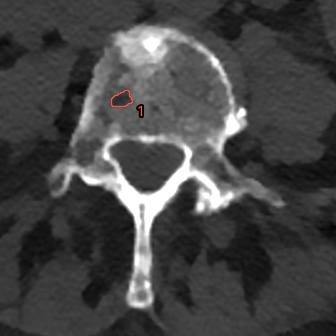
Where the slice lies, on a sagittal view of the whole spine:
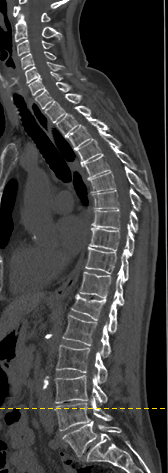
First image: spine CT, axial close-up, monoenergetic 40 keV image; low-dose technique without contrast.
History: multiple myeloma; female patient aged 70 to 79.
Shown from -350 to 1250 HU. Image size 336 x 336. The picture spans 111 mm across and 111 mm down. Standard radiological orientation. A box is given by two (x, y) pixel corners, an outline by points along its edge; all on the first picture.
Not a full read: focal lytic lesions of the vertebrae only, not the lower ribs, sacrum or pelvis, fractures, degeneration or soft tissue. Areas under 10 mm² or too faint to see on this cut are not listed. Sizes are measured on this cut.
Levels in the slice: L3 and L4.
L4 lies at (49, 28)-(280, 307).
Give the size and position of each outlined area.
1. Focal lytic lesion, 7 x 4 mm, at (112, 91)-(131, 105).